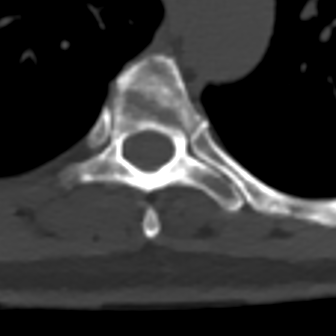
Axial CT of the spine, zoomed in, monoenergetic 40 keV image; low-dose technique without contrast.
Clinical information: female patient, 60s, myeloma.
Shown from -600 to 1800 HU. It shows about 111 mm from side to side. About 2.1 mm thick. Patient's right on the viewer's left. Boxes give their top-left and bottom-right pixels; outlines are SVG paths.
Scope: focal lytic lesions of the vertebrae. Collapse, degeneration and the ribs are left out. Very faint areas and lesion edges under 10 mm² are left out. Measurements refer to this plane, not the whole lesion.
Region: thoracic spine.
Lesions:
No focal lytic lesion is marked on this image.